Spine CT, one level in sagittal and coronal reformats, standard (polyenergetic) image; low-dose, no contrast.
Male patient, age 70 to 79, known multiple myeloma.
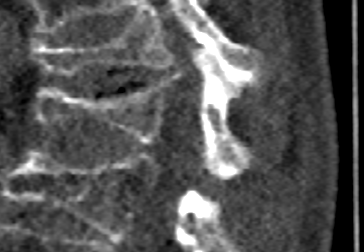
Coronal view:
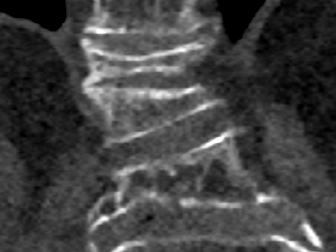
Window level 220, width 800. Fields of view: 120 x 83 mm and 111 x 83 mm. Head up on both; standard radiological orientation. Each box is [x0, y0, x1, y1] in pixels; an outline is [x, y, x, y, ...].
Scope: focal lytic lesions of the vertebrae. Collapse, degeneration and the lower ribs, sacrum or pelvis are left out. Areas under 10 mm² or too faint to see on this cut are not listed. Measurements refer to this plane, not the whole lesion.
The pictures show the thoracic and lumbar spine.
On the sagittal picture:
Partly shown lytic lesion, in 2 parts, [46, 0, 68, 15] and [76, 0, 97, 6].
9 mm lytic lesion, at [42, 98, 68, 118].
15 mm lytic lesion, at [10, 174, 53, 191].
Partly shown lytic lesion, at [21, 244, 40, 251].
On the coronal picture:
- Partly shown lytic lesion, at [134, 0, 153, 9].
- 14 mm lytic lesion, at [151, 97, 193, 119].
- 6 mm lytic lesion, at [100, 201, 114, 213].
- 12 mm lytic lesion, in 2 parts (size of the first), [203, 160, 235, 196] and outline [177, 165, 196, 165, 202, 170, 186, 180, 175, 183, 171, 188, 162, 190, 156, 181, 159, 173, 175, 175].
- Partly shown lytic lesion, at [189, 248, 244, 251].
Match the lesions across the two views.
The lesion at [42, 98, 68, 118] (sagittal) is the one at [151, 97, 193, 119] (coronal): 9 mm front to back, 14 mm side to side, 7 mm tall.